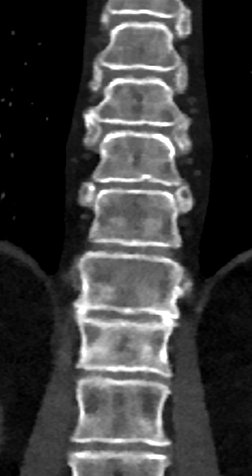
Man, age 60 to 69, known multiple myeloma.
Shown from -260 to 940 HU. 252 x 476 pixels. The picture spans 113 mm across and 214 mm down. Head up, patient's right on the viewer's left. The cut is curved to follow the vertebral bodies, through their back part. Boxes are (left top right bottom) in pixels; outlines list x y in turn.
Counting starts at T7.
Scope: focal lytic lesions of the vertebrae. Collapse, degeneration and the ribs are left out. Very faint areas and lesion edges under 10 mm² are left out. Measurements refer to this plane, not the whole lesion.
Spine CT, coronal reformat, 40 keV virtual monoenergetic image; non-contrast, dual-layer spectral CT.
Levels shown: T7 to L3.
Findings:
13 x 6 mm focal osteolytic lesion, at (130 86 142 113). 7 x 5 mm focal osteolytic lesion, at (117 335 128 350). Focal osteolytic lesion, 8 x 7 mm, at (85 396 100 413). 10 x 6 mm focal osteolytic lesion, at (143 394 156 413).
Total: four focal osteolytic lesions. The largest measures 13 x 6 mm.